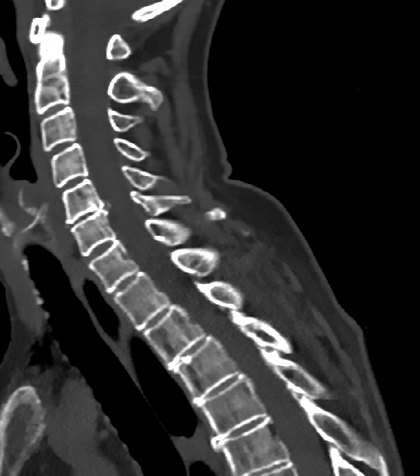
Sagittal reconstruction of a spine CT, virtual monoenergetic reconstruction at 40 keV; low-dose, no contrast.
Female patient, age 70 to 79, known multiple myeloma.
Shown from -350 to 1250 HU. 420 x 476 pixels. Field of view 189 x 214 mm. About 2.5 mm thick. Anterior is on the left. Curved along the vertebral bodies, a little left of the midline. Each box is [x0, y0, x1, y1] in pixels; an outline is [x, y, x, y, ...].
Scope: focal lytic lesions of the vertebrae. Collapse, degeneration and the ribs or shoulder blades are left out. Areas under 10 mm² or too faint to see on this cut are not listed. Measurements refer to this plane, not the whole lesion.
The image shows C1 to T6.
Levels:
C1: [29, 15, 129, 59]; C2: [35, 32, 162, 113]; C3: [41, 107, 141, 150]; C4: [51, 138, 148, 186]; C5: [62, 166, 162, 223]; C6: [72, 192, 189, 256]; C7: [88, 208, 224, 291]; T1: [116, 248, 217, 328]; T2: [145, 282, 242, 367]; T3: [171, 312, 290, 401]; T4: [198, 349, 325, 439]; T5: [213, 397, 387, 475]; T6: [262, 449, 364, 475]
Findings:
Focal lytic lesion, 14 x 6 mm, at [153, 328, 175, 356]. 12 x 4 mm focal lytic lesion, at [172, 312, 189, 332]. 13 x 4 mm focal lytic lesion, at [187, 365, 202, 391]. 10 x 3 mm focal lytic lesion, at [255, 330, 273, 340]. 7 x 4 mm focal lytic lesion, at [218, 416, 226, 430].
In all, five focal lytic lesions on this image.